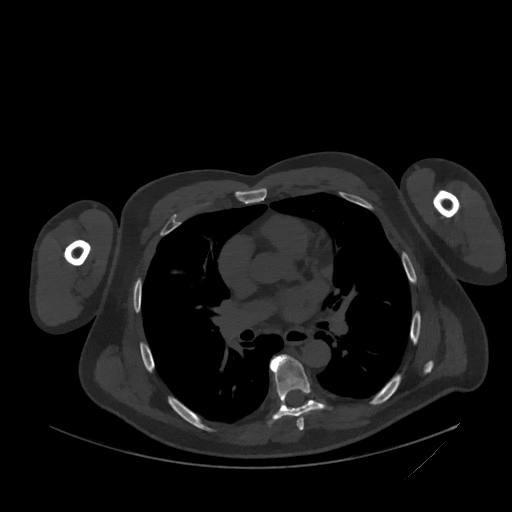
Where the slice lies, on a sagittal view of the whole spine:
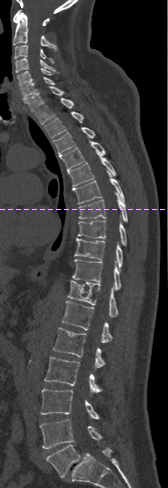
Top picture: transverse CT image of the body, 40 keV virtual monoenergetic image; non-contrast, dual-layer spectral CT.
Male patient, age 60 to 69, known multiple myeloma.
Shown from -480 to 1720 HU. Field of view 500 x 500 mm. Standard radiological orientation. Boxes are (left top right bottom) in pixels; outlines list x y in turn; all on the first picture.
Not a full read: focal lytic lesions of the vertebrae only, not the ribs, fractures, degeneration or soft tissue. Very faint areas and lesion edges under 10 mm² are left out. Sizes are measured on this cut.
The slice cuts parts of T6 and T7.
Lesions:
No lytic lesion was outlined on this cut.